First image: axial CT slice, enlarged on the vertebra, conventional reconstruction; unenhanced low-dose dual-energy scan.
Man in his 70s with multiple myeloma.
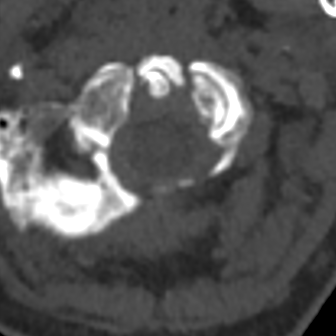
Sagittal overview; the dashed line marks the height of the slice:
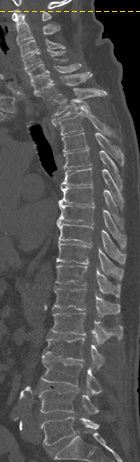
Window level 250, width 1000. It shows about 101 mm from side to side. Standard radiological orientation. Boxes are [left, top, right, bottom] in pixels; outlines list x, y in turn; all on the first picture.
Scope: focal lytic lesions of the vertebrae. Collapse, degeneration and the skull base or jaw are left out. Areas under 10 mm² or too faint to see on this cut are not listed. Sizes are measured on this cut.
Levels in the slice: C1 and C2.
C1 lies at [75, 56, 250, 172].
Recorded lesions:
No lytic lesion was outlined on this cut.